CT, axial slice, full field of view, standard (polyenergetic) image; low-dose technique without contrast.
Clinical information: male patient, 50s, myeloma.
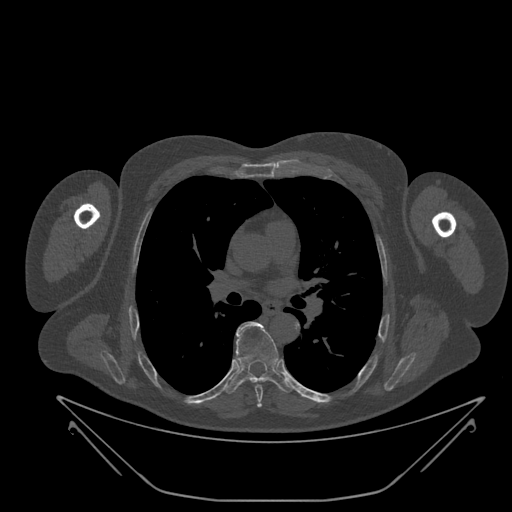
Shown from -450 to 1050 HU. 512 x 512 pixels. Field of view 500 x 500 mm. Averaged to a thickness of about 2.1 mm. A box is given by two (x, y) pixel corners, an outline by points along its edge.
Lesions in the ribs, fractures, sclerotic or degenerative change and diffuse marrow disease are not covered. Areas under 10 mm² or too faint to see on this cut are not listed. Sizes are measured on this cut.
Thoracic spine.
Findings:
12 x 5 mm focal lytic lesion, at (242, 363)-(247, 374). 19 x 13 mm focal lytic lesion, at (243, 327)-(262, 341). 6 x 4 mm focal lytic lesion, at (252, 357)-(256, 360).
In all, three focal lytic lesions on this image. The largest measures 19 x 13 mm.